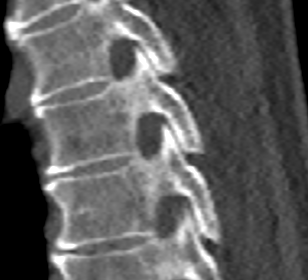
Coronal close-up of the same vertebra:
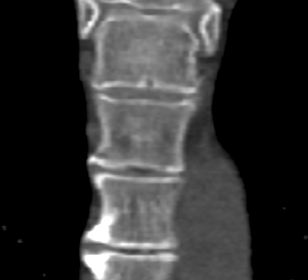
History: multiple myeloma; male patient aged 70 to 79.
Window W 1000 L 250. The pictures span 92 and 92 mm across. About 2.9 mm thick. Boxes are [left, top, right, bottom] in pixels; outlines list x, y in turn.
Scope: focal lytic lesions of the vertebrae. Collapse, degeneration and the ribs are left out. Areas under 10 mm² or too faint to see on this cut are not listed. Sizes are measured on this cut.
Sagittal and coronal CT close-ups of one vertebra, conventional image; unenhanced low-dose dual-energy scan.
Region: thoracic spine.
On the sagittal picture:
6 x 4 mm lytic lesion, at [67, 136, 82, 152].
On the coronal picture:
6 x 5 mm lytic lesion, at [115, 135, 130, 152].
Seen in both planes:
Sagittal [67, 136, 82, 152] matches coronal [115, 135, 130, 152]; AP 5 mm, transverse 5 mm, craniocaudal 5 mm.